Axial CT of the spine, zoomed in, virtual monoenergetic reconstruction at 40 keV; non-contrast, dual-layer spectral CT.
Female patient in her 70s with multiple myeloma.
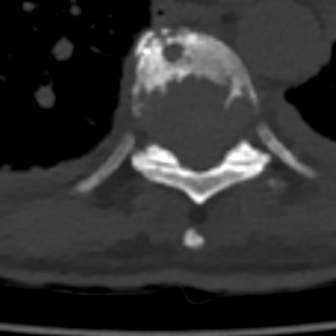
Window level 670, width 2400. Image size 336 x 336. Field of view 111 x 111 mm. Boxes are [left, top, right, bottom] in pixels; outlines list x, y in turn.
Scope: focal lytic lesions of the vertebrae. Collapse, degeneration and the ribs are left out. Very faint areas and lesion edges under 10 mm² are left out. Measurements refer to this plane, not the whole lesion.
The slice lies in the thoracic spine.
The slice cuts parts of T9 and T10.
Lesions:
[{"label": "osteolytic lesion", "size": "2.0 x 0.9 cm", "location": "seen as 3 separate areas, of which the first was measured, outline [225, 80, 229, 82, 229, 91, 223, 101, 225, 106, 238, 97, 244, 97, 252, 104, 252, 113, 245, 123, 231, 120, 218, 107, 212, 96, 200, 86, 201, 83, 219, 85], outline [171, 86, 175, 87, 175, 93, 169, 102, 160, 108, 151, 108, 138, 98, 141, 92, 154, 91, 164, 96] and [165, 44, 181, 61]"}]